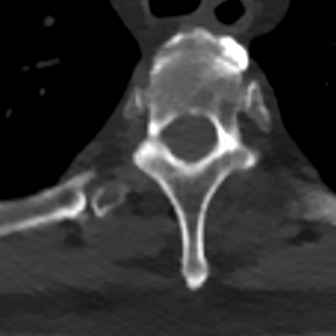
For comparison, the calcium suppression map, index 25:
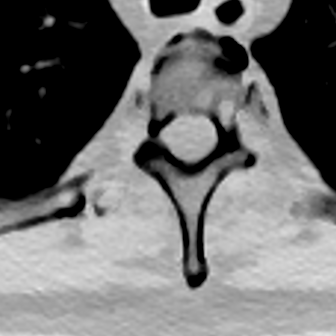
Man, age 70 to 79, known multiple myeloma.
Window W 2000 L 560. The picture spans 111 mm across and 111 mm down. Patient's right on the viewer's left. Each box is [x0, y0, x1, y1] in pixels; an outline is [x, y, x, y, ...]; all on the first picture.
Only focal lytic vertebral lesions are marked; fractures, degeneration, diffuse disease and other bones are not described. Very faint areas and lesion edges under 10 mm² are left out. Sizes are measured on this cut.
First image: axial CT of the spine, zoomed in, virtual monoenergetic reconstruction at 40 keV; non-contrast, dual-layer spectral CT.
Thoracic spine.
The slice cuts parts of T2, T3 and T4.
T3 lies at [136, 54, 256, 286].
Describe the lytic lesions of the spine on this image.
[{"label": "osteolytic lesion", "size": "8 by 5 mm", "location": "[189, 87, 212, 106]"},
{"label": "osteolytic lesion", "size": "6 by 4 mm", "location": "[220, 101, 232, 118]"}]